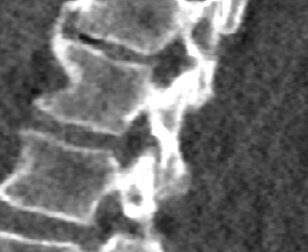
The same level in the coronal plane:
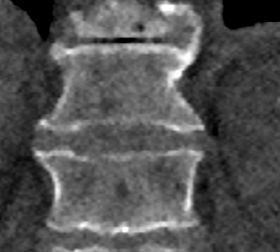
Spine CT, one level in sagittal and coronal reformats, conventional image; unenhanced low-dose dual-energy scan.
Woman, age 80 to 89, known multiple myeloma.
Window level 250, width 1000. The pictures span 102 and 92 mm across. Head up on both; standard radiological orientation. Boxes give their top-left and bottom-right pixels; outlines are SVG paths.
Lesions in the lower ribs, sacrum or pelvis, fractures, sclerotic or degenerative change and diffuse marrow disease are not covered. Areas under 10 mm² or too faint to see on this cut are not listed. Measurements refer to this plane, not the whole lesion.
The pictures show the thoracic and lumbar spine.
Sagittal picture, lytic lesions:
No lytic lesion is recorded on this cut.
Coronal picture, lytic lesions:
No lytic lesion was outlined on this cut.